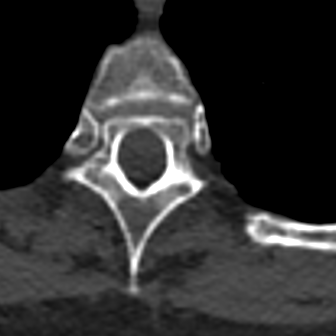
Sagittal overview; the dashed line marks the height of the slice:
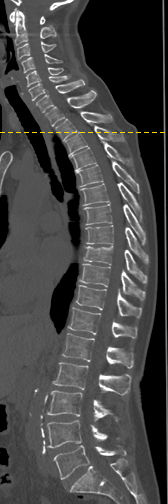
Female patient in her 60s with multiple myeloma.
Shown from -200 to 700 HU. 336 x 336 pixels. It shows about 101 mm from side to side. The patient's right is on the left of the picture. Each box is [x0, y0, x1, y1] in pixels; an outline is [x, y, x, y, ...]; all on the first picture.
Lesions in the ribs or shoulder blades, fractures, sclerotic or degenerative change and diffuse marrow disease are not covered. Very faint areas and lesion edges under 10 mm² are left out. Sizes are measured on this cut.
First image: spine CT, axial close-up, conventional reconstruction; non-contrast, dual-layer spectral CT.
The slice cuts parts of T2 and T3.
Lesions:
Focal osteolytic lesion, 8 by 6 mm, outline [135, 210, 148, 217, 142, 231, 137, 235, 131, 231, 127, 222].